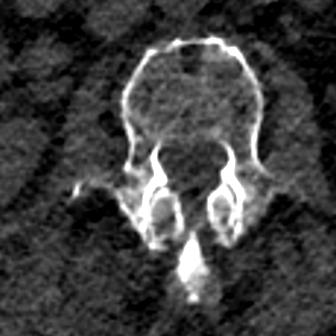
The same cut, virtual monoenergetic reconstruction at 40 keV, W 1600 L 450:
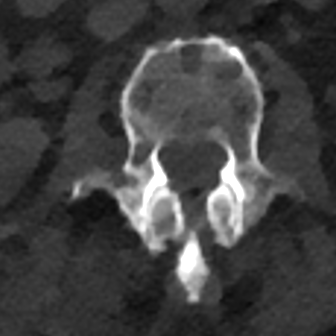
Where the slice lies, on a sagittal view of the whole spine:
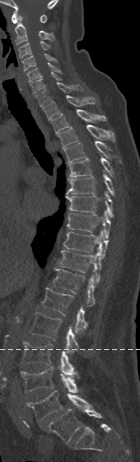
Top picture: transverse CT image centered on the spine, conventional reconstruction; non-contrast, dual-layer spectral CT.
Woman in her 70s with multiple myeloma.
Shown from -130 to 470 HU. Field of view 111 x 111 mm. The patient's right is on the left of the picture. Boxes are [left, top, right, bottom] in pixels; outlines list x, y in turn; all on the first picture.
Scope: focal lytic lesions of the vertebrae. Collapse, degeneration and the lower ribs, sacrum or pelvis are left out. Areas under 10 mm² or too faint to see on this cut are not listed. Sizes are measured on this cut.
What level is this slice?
The slice cuts parts of L1 and L2.
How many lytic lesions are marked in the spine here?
Three focal lytic lesions.
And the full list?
- Focal lytic lesion, 10 x 5 mm, at [137, 79, 161, 106].
- Focal lytic lesion, 10 x 7 mm, at [181, 44, 201, 72].
- Focal lytic lesion, 9 x 4 mm, at [216, 65, 241, 78].